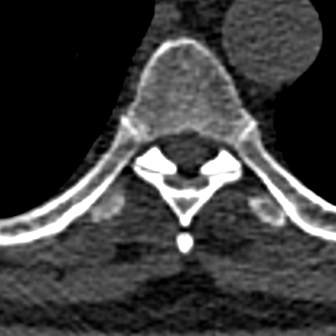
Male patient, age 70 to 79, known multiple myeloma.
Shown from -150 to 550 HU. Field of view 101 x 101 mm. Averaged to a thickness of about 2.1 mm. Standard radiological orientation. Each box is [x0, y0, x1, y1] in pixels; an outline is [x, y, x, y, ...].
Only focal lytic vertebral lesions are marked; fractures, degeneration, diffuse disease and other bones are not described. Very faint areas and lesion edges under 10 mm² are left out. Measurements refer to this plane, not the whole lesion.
Transverse CT image centered on the spine, conventional reconstruction; low-dose technique without contrast.
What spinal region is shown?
Thoracic spine.
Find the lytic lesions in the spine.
No focal lytic lesion is marked on this image.